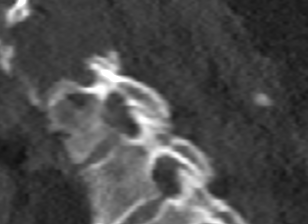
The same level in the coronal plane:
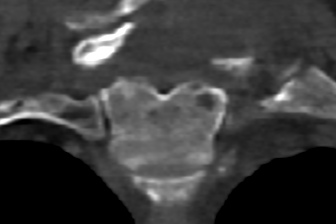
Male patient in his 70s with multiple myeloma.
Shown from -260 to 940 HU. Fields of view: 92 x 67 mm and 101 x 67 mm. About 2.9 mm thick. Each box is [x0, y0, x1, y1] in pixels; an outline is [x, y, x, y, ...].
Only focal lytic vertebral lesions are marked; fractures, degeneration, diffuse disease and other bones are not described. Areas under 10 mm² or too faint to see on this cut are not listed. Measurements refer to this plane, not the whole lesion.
Two enlarged CT reformats of a vertebra, sagittal then coronal, standard (polyenergetic) image; low-dose, no contrast.
Region: cervical and thoracic spine.
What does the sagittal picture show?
Osteolytic lesion, 20 by 11 mm, outline [14, 28, 25, 30, 26, 37, 34, 43, 39, 52, 38, 62, 44, 68, 55, 69, 61, 74, 59, 79, 41, 83, 31, 81, 27, 75, 13, 72, 17, 66].
Osteolytic lesion, 6 by 5 mm, at [68, 94, 86, 109].
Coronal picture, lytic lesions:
Osteolytic lesion, 6 by 4 mm, at [196, 94, 215, 109].
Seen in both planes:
Sagittal [68, 94, 86, 109] matches coronal [196, 94, 215, 109].